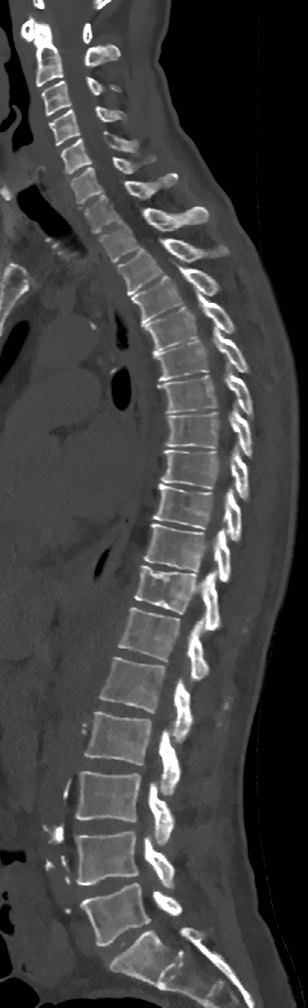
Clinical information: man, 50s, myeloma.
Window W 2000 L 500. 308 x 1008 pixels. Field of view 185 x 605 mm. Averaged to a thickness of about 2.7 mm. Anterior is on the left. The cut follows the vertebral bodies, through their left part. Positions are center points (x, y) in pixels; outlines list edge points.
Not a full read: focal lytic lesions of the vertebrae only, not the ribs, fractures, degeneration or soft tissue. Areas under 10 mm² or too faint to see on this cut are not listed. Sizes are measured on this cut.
Sagittal reconstruction of a spine CT, virtual monoenergetic reconstruction at 40 keV; low-dose, no contrast.
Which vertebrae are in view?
The image shows C1 to L5.
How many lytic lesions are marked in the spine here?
Six osteolytic lesions.
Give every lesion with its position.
Osteolytic lesion, 10 mm, at center (45, 56).
Osteolytic lesion, 7 mm, at center (185, 431).
Osteolytic lesion, 11 mm, at center (178, 466).
Osteolytic lesion, 13 mm, at center (180, 503).
Osteolytic lesion, 5 mm, at center (157, 621).
Osteolytic lesion, 11 mm, at center (136, 913).